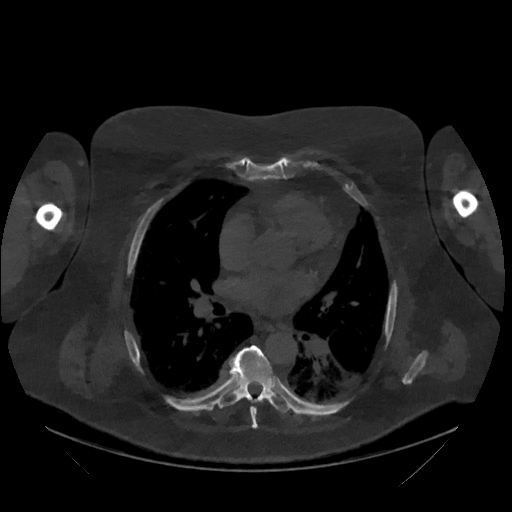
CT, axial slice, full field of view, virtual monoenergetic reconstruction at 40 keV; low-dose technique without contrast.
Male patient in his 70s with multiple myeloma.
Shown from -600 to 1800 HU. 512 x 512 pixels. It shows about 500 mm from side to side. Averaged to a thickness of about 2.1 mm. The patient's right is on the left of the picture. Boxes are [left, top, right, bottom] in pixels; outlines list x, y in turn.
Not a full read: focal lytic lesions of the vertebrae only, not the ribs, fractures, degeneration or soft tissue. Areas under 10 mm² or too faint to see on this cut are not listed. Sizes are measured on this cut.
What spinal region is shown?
Region: thoracic spine.
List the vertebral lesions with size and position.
No lytic lesion was outlined on this cut.